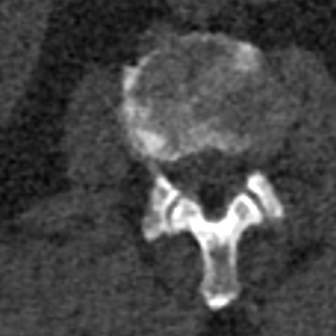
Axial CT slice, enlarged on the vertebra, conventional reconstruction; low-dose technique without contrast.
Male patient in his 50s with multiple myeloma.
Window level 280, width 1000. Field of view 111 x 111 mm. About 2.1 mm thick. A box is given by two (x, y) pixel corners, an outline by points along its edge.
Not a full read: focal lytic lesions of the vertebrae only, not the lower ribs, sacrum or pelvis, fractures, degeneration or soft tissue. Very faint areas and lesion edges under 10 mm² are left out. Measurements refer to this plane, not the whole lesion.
The slice lies in the lumbar spine.
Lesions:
Lytic lesion, 1.0 x 0.4 cm, seen as 2 separate areas, of which the first was measured, (186, 46)-(200, 76) and (202, 42)-(215, 53).
Summary: one lytic lesion.